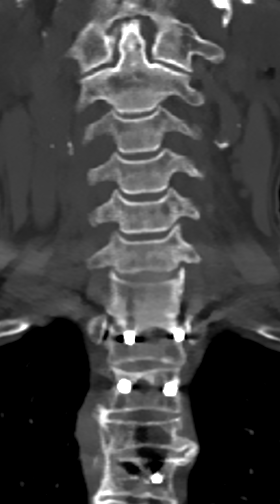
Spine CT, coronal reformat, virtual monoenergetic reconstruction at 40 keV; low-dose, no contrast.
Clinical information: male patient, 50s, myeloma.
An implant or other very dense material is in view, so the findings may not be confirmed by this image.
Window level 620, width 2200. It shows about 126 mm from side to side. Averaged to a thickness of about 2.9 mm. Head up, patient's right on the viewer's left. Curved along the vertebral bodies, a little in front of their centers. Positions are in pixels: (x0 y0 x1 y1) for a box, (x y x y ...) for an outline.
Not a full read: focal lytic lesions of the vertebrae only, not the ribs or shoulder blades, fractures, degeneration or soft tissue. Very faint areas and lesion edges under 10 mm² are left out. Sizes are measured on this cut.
Levels shown: C1 to T4.
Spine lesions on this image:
- Lytic lesion, 12 by 7 mm, at (109 76 134 92).
- Lytic lesion, 5 by 4 mm, at (161 204 169 214).
- Lytic lesion, 6 by 3 mm, at (164 237 177 244).
- Lytic lesion, 8 by 5 mm, at (165 344 179 358).
- Lytic lesion, 17 by 8 mm, outline (142 426 160 427 170 437 169 442 143 442 136 440 133 437 135 429).